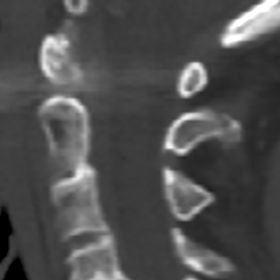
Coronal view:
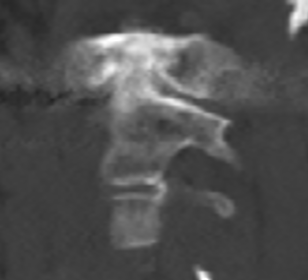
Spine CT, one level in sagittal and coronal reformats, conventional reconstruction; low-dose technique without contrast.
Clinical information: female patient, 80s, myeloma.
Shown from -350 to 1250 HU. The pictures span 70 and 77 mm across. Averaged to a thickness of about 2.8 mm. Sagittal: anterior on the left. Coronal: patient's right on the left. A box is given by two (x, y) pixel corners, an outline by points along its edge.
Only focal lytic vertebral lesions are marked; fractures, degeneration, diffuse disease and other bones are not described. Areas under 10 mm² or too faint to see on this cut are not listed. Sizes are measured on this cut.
The pictures show the cervical spine.
Centered on C2. Also in view: C1, C3 and C4.
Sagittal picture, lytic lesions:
[{"label": "focal osteolytic lesion", "size": "5 by 3 mm", "location": "(50, 120)-(62, 140)"}]
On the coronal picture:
[{"label": "focal osteolytic lesion", "size": "8 by 4 mm", "location": "(155, 120)-(184, 138)"}]
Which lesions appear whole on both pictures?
Sagittal (50, 120)-(62, 140) matches coronal (155, 120)-(184, 138).